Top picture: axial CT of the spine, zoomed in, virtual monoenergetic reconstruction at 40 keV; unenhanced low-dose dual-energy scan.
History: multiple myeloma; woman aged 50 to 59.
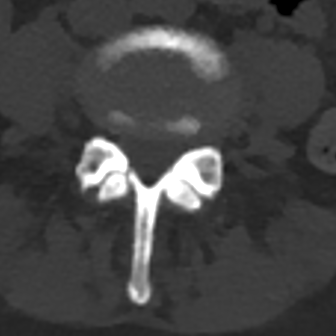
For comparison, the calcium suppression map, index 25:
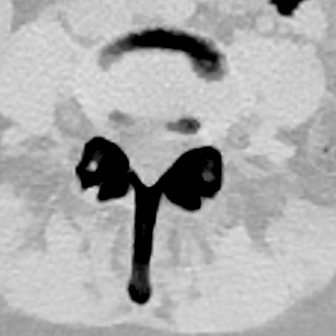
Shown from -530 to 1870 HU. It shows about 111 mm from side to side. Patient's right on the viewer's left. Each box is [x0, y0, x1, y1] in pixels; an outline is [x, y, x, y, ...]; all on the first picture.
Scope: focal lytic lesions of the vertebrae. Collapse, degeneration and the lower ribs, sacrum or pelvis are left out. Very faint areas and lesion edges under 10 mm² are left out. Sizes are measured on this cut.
Lumbar spine.
The slice cuts parts of L4 and L5.
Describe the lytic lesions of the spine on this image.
No lytic lesion is recorded on this cut.